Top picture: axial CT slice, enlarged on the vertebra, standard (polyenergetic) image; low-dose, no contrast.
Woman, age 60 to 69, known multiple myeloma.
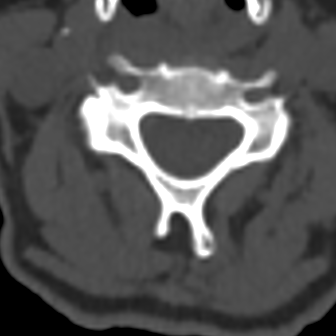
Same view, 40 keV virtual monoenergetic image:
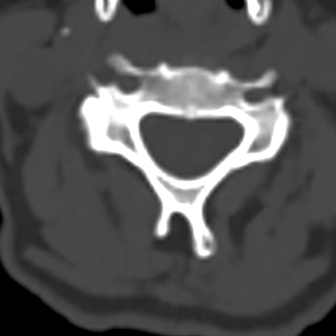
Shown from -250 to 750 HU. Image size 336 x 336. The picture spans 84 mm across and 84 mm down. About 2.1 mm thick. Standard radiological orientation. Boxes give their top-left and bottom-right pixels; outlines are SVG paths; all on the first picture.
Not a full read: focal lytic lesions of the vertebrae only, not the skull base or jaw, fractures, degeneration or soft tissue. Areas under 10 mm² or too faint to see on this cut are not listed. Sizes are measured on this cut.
The slice lies in the cervical spine.
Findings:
No lytic lesion is recorded on this cut.